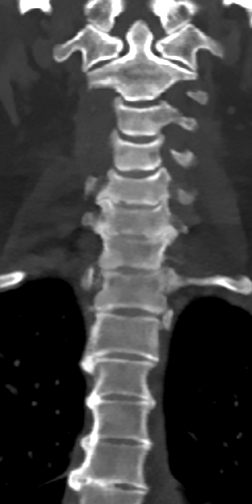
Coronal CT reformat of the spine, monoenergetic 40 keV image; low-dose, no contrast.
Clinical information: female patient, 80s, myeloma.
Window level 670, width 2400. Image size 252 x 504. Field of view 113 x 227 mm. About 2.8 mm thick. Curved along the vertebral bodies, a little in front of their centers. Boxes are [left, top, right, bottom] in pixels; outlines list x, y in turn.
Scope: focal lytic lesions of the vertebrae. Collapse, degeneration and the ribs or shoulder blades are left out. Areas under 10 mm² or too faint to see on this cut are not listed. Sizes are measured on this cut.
Vertebrae in view: C1 to T6.
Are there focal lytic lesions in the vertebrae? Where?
No lytic lesion was outlined on this cut.